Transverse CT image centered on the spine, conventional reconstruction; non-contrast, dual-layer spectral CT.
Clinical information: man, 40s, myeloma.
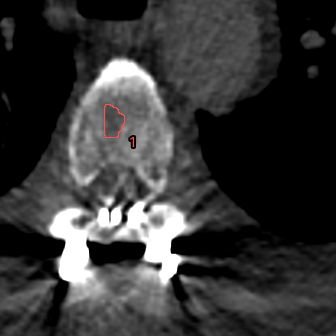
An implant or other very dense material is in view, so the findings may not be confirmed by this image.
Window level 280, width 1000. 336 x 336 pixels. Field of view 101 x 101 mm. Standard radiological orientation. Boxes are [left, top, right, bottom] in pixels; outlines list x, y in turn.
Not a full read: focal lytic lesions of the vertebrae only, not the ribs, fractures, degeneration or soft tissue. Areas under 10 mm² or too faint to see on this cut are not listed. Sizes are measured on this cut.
The slice lies in the thoracic spine.
The vertebra's cross-section is at [54, 76, 182, 236].
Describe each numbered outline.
1. 10 mm osteolytic lesion, at [105, 105, 123, 136].